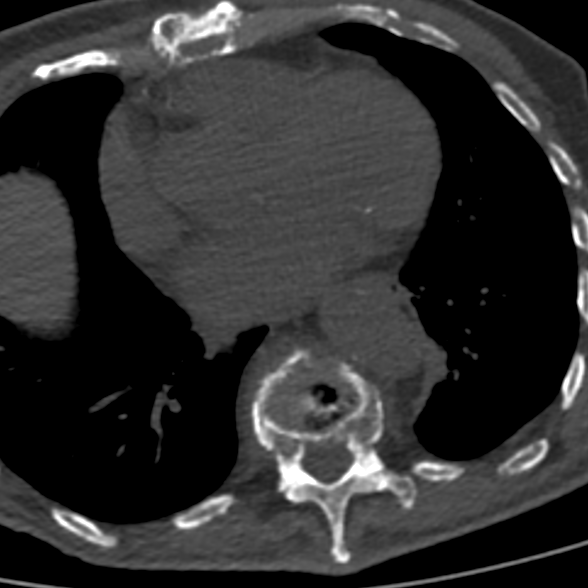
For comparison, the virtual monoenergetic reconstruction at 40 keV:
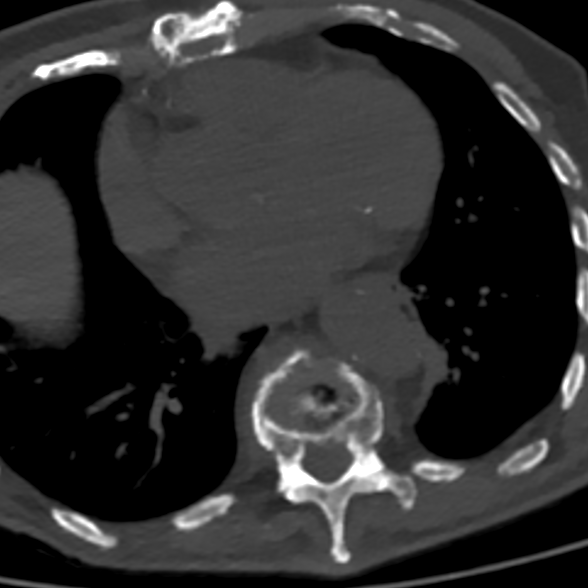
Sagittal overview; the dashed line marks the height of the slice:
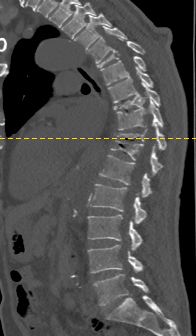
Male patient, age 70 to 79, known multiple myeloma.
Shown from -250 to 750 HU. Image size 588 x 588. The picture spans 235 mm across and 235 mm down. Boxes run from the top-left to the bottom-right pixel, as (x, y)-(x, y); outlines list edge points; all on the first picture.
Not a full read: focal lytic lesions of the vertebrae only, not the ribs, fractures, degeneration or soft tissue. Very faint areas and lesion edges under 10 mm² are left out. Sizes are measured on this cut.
First image: axial CT slice, enlarged on the vertebra, conventional reconstruction; unenhanced low-dose dual-energy scan.
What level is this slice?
The slice passes through T11.
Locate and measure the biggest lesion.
Osteolytic lesion, 17 mm, outline (372, 399) (373, 403) (369, 412) (369, 415) (373, 417) (371, 432) (363, 440) (362, 434) (359, 431) (348, 430) (348, 422) (354, 422) (366, 416) (367, 406).
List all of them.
- Osteolytic lesion, 10 mm, at (274, 436)-(298, 457).
- Osteolytic lesion, 17 mm, outline (372, 399) (373, 403) (369, 412) (369, 415) (373, 417) (371, 432) (363, 440) (362, 434) (359, 431) (348, 430) (348, 422) (354, 422) (366, 416) (367, 406).